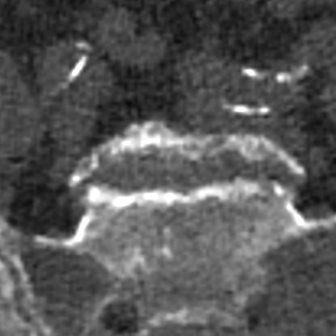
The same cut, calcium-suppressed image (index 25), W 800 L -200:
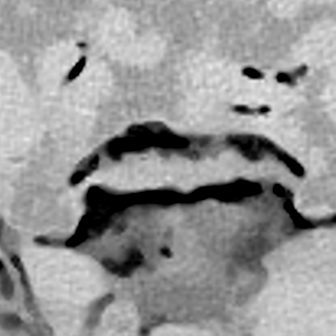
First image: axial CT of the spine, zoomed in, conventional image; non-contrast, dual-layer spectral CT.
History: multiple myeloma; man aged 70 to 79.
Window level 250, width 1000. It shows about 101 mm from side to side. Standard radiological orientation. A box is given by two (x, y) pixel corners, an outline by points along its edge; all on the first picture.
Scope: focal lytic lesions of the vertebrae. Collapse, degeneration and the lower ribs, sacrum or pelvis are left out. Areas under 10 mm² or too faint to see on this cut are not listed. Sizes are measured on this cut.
Lumbar spine.
The slice passes through L5.
Vertebra: (103, 121)-(301, 172).
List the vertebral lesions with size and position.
No focal lytic lesion is marked on this image.